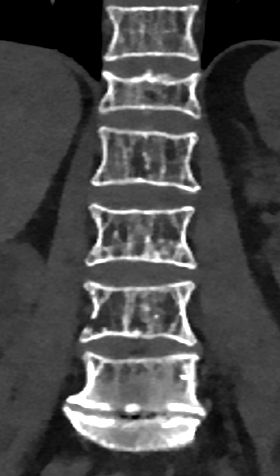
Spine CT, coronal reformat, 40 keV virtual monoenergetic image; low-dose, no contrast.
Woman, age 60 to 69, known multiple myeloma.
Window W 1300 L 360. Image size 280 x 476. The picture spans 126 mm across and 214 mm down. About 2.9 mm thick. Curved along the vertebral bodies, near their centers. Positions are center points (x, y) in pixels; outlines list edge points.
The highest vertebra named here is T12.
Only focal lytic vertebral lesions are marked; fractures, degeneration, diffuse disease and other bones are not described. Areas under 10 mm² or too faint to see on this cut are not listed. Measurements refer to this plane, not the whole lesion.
Vertebrae in view: T12 to L5.
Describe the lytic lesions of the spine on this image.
[{"label": "osteolytic lesion", "size": "1.9 x 0.8 cm", "location": "in 3 parts (size of the first), outline (177, 11) (182, 11) (185, 17) (185, 32) (179, 36) (180, 45) (178, 50) (171, 51) (164, 43) (164, 38) (168, 33) (177, 30) (177, 24) (175, 22) (177, 18) (175, 13), outline (126, 13) (132, 13) (129, 19) (134, 20) (137, 26) (128, 31) (132, 36) (130, 42) (135, 45) (134, 47) (125, 44) (125, 38) (119, 27) (119, 24) and center (147, 38)"},
{"label": "osteolytic lesion", "size": "0.8 x 0.6 cm", "location": "in 3 parts (size of the first), center (169, 93), center (183, 94) and center (152, 96)"},
{"label": "osteolytic lesion", "size": "2.0 x 1.5 cm", "location": "in 4 parts (size of the first), outline (150, 137) (159, 147) (158, 155) (161, 163) (159, 172) (149, 173) (147, 176) (130, 176) (134, 170) (132, 167) (128, 166) (130, 160) (129, 156) (133, 152) (132, 146) (138, 139) (143, 139) (145, 142), outline (168, 139) (172, 140) (175, 145) (181, 140) (185, 141) (187, 144) (185, 146) (187, 152) (177, 157) (180, 163) (180, 170) (175, 176) (178, 178) (177, 181) (166, 178) (164, 143), center (110, 152) and center (126, 140)"},
{"label": "osteolytic lesion", "size": "1.5 x 1.2 cm", "location": "in 5 parts (size of the first), outline (156, 215) (168, 216) (170, 223) (178, 232) (178, 240) (171, 240) (160, 236) (156, 242) (153, 241) (151, 236) (153, 234) (153, 224), outline (121, 218) (128, 222) (126, 225) (126, 233) (128, 236) (126, 241) (124, 242) (121, 239) (118, 230) (116, 229) (112, 233) (115, 242) (106, 246) (102, 245) (103, 232) (105, 229) (110, 223) (117, 226), center (137, 245), center (178, 218) and center (104, 216)"},
{"label": "osteolytic lesion", "size": "2.2 x 1.4 cm", "location": "in 3 parts (size of the first), outline (119, 291) (121, 291) (124, 296) (124, 304) (120, 317) (122, 327) (104, 327) (100, 331) (93, 330) (88, 324) (97, 317) (101, 305) (110, 295), outline (166, 293) (171, 294) (174, 304) (178, 307) (178, 314) (176, 316) (177, 318) (180, 318) (180, 332) (178, 334) (175, 333) (177, 327) (175, 321) (171, 323) (167, 329) (162, 327) (160, 318) (162, 310) (156, 306) (156, 303) (162, 301) and center (137, 313)"},
{"label": "osteolytic lesion", "size": "0.7 x 0.4 cm", "location": "in 2 parts (size of the first), center (108, 371) and center (126, 369)"},
{"label": "osteolytic lesion", "size": "0.7 x 0.4 cm", "location": "center (177, 374)"}]